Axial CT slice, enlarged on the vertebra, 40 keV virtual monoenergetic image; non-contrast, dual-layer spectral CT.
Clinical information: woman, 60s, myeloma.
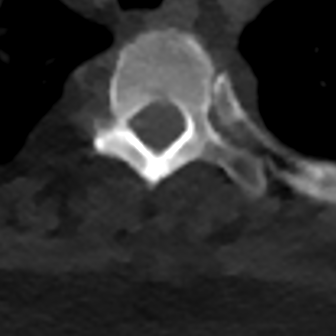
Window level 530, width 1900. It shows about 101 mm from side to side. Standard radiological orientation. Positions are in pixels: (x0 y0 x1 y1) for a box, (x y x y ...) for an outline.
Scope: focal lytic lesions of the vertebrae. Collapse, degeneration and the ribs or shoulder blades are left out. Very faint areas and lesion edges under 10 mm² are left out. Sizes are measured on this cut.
Thoracic spine.
Lesions:
No focal lytic lesion is marked on this image.